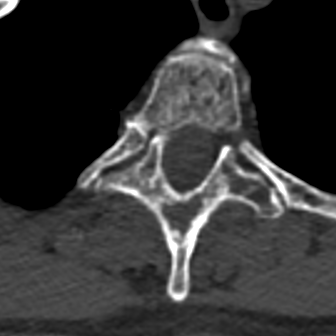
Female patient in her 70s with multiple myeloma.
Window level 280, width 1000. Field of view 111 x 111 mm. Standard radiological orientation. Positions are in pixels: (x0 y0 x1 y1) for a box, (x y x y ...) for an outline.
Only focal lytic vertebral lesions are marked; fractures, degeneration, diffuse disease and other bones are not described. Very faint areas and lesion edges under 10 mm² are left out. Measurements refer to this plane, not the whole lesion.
Transverse CT image centered on the spine, standard (polyenergetic) image; low-dose, no contrast.
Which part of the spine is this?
Thoracic spine.
Levels in the slice: T1, T2 and T3.
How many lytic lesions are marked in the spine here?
Four osteolytic lesions.
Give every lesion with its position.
- Osteolytic lesion, 7 mm, at (179 68 196 84).
- Osteolytic lesion, 6 mm, at (182 97 198 109).
- Osteolytic lesion, 5 mm, at (217 78 226 92).
- Osteolytic lesion, 13 mm, outline (193 198 197 198 201 205 182 231 170 222 163 210 167 205 187 203).